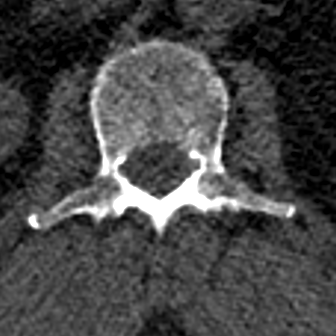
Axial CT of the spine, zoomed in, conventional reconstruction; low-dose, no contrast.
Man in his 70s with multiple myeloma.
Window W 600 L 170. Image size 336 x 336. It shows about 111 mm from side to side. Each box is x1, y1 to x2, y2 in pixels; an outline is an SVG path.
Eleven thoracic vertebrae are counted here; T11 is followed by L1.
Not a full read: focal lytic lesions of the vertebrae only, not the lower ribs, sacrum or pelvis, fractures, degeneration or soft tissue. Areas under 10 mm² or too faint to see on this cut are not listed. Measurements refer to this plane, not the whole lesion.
The slice lies in the lumbar spine.
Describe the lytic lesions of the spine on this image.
No lytic lesion was outlined on this cut.